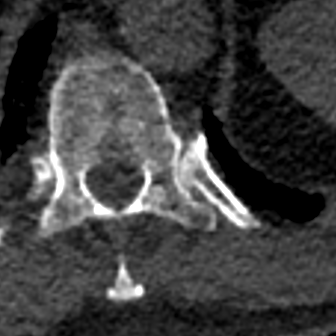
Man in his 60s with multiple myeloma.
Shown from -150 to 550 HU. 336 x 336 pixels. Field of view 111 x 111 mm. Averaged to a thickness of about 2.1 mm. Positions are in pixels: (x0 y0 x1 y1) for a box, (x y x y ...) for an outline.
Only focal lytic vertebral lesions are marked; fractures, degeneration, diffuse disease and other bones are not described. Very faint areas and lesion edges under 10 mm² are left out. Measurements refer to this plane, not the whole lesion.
Spine CT, axial close-up, conventional image; non-contrast, dual-layer spectral CT.
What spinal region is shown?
Region: thoracic spine.
The vertebra's cross-section is at (38 54 215 236).
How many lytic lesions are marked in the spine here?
One focal osteolytic lesion.
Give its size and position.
- Focal osteolytic lesion, 8 x 6 mm, at (105 95 123 118).